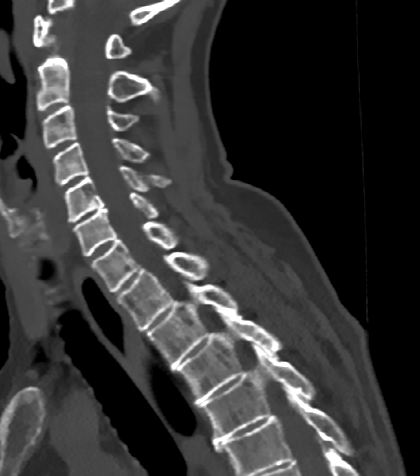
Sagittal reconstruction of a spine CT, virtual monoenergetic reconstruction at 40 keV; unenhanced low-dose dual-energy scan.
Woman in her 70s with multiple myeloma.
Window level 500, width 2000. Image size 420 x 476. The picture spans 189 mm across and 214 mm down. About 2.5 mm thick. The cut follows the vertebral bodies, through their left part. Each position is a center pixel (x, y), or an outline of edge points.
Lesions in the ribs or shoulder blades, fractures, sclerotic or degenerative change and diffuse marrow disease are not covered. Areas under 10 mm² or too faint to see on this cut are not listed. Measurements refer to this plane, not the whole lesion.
Levels shown: C1 to T6.
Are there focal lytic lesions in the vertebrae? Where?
Focal lytic lesion, 4 by 3 mm, at center (60, 118). 5 by 4 mm focal lytic lesion, at center (87, 189). Focal lytic lesion, 11 by 3 mm, at center (134, 306). Focal lytic lesion, 8 by 3 mm, at center (172, 346). Focal lytic lesion, 9 by 4 mm, at center (184, 316).
In all, five focal lytic lesions on this image. Largest: 11 by 3 mm.